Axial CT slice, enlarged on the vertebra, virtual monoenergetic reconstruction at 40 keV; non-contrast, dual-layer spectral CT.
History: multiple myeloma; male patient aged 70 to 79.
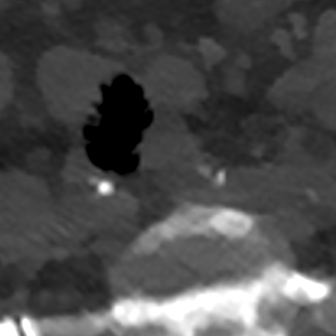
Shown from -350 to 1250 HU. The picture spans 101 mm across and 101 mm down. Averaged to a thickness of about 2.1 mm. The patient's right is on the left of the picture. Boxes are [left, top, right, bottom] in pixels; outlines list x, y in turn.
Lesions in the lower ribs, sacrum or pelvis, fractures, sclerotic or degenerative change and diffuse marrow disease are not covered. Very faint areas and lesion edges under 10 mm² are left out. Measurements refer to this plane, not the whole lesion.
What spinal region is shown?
Lumbar spine.
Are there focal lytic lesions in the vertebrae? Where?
No lytic lesion is recorded on this cut.